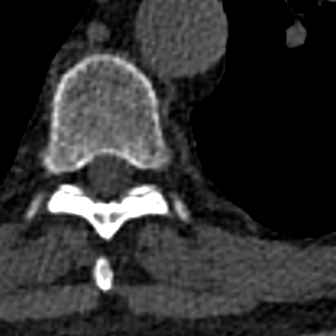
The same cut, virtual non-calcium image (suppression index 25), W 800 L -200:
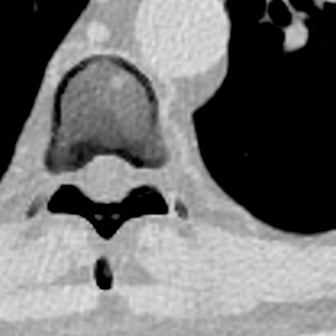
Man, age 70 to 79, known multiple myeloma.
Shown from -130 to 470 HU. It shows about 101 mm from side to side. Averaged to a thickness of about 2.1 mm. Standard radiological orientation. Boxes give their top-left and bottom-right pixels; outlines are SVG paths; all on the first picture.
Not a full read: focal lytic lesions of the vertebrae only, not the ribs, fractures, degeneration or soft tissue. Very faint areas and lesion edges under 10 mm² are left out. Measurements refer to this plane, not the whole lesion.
First image: axial CT slice, enlarged on the vertebra, virtual monoenergetic reconstruction at 80 keV; unenhanced low-dose dual-energy scan.
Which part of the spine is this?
Thoracic spine.
The slice cuts parts of T7 and T8.
The vertebra's cross-section is at x1=48 y1=55 x2=166 y2=239.
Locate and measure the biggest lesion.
No focal lytic lesion is marked on this image.